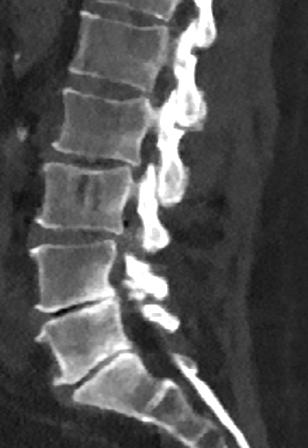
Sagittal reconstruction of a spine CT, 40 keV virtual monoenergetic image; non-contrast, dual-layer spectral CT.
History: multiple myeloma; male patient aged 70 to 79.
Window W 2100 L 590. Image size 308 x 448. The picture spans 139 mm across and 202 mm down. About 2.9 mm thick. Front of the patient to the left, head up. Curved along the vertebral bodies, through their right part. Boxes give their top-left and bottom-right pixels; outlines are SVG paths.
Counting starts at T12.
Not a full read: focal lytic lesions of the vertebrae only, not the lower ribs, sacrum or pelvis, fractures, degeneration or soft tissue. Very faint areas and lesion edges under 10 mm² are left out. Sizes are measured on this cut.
Vertebrae in view: T12 to L5.
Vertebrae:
T12: x1=98 y1=0 x2=216 y2=47
L1: x1=70 y1=12 x2=205 y2=126
L2: x1=54 y1=90 x2=185 y2=205
L3: x1=37 y1=163 x2=169 y2=250
L4: x1=30 y1=240 x2=168 y2=311
L5: x1=37 y1=298 x2=178 y2=384
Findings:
Focal osteolytic lesion, 10 by 7 mm, at x1=76 y1=175 x2=92 y2=197.
In all, one focal osteolytic lesion on this image.